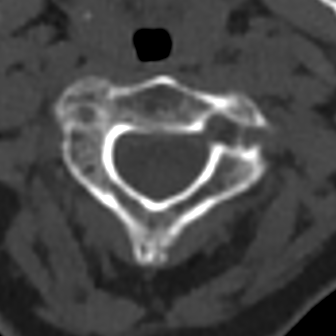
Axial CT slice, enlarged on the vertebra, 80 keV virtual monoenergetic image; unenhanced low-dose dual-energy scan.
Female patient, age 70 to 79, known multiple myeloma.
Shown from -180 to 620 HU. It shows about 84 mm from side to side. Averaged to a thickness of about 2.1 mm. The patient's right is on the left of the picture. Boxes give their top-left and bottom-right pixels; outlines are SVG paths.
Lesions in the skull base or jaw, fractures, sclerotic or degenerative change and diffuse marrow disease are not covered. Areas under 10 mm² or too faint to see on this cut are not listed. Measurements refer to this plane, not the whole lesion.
Level: C2.
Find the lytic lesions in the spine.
| Label | Size on this cut | Position |
|---|---|---|
| focal lytic lesion | 16 x 6 mm | x1=118 y1=85 x2=182 y2=112 |